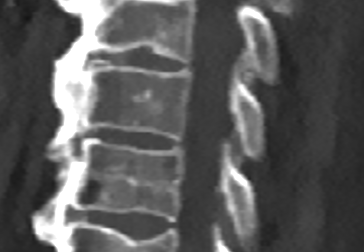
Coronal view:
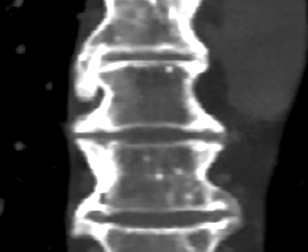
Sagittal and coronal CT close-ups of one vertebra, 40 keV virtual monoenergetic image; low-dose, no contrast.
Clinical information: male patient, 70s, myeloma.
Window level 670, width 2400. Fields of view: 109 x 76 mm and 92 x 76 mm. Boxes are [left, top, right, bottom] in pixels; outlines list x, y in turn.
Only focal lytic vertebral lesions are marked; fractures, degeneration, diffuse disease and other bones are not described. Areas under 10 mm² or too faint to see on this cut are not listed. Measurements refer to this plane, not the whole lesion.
Region: thoracic spine.
Centered on T8. Neighbors in view: T7, T9 and T10.
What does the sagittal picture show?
- 0.9 x 0.6 cm lytic lesion, in 2 parts (size of the first), [88, 146, 109, 173] and [81, 180, 100, 203].
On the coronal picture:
- 0.7 x 0.5 cm lytic lesion, at [148, 19, 168, 35].
- 1.6 x 0.7 cm lytic lesion, at [130, 67, 181, 89].
- 0.9 x 0.7 cm lytic lesion, in 2 parts (size of the first), [163, 147, 188, 172] and [130, 151, 144, 165].
- 0.5 x 0.4 cm lytic lesion, at [192, 231, 207, 247].